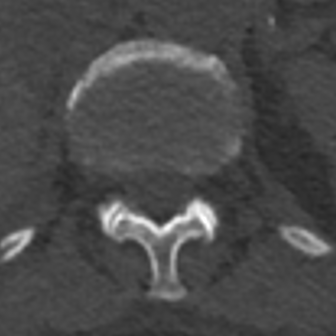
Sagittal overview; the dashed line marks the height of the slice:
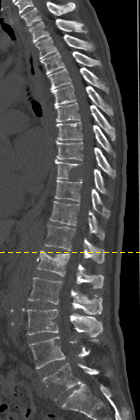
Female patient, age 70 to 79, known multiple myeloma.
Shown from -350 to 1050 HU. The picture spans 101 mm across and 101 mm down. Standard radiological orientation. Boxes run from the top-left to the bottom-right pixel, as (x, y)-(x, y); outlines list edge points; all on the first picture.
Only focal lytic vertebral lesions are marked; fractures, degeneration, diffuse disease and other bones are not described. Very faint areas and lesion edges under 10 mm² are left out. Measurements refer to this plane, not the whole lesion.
Top picture: transverse CT image centered on the spine, conventional reconstruction; low-dose technique without contrast.
Levels in the slice: T12 and L1.
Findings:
No focal lytic lesion is marked on this image.